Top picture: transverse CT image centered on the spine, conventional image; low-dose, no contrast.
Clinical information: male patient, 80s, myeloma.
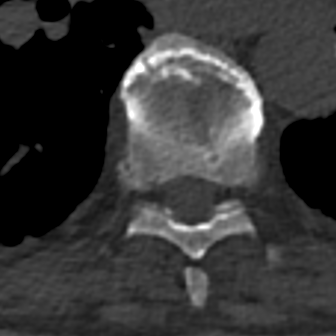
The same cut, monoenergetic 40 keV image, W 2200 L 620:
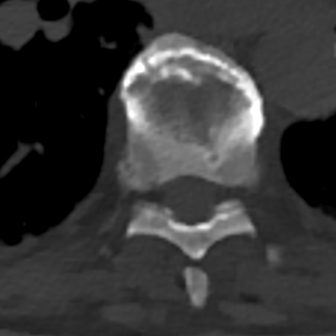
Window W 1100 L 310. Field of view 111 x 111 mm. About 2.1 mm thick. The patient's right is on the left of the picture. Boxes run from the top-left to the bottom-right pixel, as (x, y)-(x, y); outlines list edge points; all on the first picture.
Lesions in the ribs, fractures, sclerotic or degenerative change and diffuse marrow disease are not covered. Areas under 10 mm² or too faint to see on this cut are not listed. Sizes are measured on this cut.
Region: thoracic spine.
The vertebra's cross-section is at (124, 37)-(277, 257).
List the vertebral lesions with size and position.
No lytic lesion is recorded on this cut.